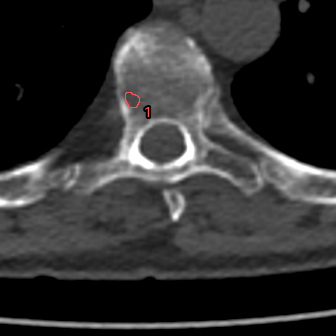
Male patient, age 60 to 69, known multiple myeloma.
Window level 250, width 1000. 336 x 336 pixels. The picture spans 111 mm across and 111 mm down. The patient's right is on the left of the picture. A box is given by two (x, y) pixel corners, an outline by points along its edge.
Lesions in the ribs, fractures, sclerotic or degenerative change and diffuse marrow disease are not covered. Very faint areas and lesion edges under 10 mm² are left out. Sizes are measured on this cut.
Axial CT of the spine, zoomed in, standard (polyenergetic) image; unenhanced low-dose dual-energy scan.
Thoracic spine.
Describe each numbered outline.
1. Lytic lesion, 5 x 4 mm, at (126, 93)-(138, 106).